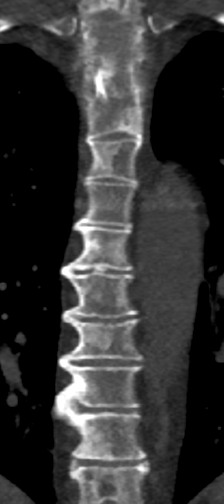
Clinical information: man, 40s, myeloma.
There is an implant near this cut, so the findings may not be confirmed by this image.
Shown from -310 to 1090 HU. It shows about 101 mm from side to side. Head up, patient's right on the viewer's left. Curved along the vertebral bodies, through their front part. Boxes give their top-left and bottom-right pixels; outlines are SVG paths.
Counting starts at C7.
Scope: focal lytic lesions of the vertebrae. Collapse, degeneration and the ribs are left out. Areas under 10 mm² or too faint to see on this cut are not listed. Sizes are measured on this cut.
Coronal CT reformat of the spine, conventional reconstruction; low-dose technique without contrast.
Vertebrae in view: C7 to T11.
Lesions:
| Label | Size on this cut | Position |
|---|---|---|
| focal osteolytic lesion | 8 x 5 mm | x1=113 y1=150 x2=127 y2=163 |
| focal osteolytic lesion | 8 x 6 mm | x1=100 y1=481 x2=115 y2=495 |